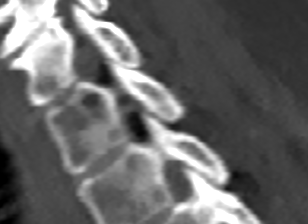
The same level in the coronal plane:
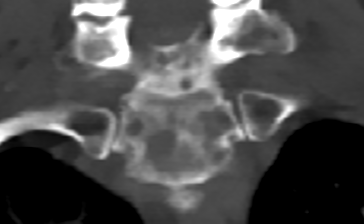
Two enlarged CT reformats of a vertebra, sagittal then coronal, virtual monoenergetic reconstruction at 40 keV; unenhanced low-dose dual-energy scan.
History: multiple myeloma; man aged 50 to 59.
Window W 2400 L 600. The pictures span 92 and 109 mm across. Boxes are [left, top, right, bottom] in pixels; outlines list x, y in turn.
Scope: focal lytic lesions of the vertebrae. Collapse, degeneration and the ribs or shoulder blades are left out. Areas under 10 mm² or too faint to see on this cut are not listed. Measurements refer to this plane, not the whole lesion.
Cervical and thoracic spine.
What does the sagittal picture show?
[{"label": "osteolytic lesion", "size": "6 x 5 mm", "location": "[38, 76, 56, 91]"},
{"label": "osteolytic lesion", "size": "17 x 10 mm", "location": "in 2 parts (size of the first), outline [69, 107, 84, 115, 88, 121, 83, 129, 78, 129, 73, 134, 79, 138, 79, 145, 87, 151, 83, 161, 73, 160, 66, 127, 54, 122, 61, 112] and [82, 94, 101, 117]"},
{"label": "osteolytic lesion", "size": "14 x 11 mm", "location": "in 2 parts (size of the first), [92, 184, 135, 221] and [125, 214, 143, 223]"}]
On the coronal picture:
[{"label": "osteolytic lesion", "size": "5 x 4 mm", "location": "[128, 120, 140, 134]"},
{"label": "osteolytic lesion", "size": "18 x 11 mm", "location": "in 2 parts (size of the first), outline [160, 130, 168, 130, 175, 137, 170, 160, 174, 165, 199, 166, 187, 166, 172, 175, 165, 175, 157, 170, 154, 161, 148, 158, 147, 141] and outline [211, 112, 222, 112, 230, 121, 229, 127, 211, 140, 216, 147, 214, 150, 222, 152, 222, 158, 219, 159, 209, 154, 209, 150, 205, 148, 205, 142, 210, 140, 202, 114]"}]